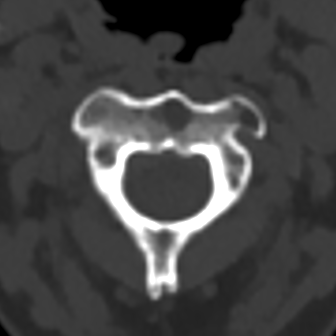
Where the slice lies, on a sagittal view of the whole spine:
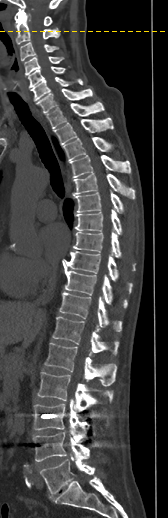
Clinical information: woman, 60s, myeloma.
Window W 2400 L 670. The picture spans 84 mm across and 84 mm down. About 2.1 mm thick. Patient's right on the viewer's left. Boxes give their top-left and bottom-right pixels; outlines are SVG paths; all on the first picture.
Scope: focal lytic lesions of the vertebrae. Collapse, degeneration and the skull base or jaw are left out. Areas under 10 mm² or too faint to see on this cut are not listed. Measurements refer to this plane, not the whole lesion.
First image: transverse CT image centered on the spine, virtual monoenergetic reconstruction at 40 keV; low-dose technique without contrast.
Level: C2.
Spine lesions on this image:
Osteolytic lesion, 10 by 7 mm, outline M169 101L178 102L190 110V122L182 130H171L166 123L158 122L151 115L152 109Z.